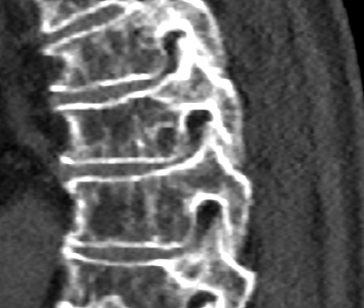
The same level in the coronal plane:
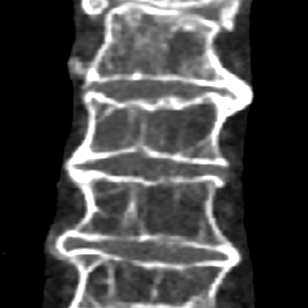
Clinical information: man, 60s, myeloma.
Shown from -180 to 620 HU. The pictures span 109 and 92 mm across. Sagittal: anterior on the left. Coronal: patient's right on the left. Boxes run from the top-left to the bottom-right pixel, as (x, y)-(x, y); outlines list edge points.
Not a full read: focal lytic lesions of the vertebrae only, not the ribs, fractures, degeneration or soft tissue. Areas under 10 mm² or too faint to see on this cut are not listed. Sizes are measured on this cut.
Two enlarged CT reformats of a vertebra, sagittal then coronal, standard (polyenergetic) image; low-dose technique without contrast.
The pictures show the thoracic spine.
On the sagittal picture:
- Osteolytic lesion, 0.4 x 0.3 cm, at (60, 4)-(71, 16).
- Osteolytic lesion, 1.3 x 0.7 cm, seen as 3 separate areas, of which the first was measured, (82, 39)-(111, 78), (105, 31)-(123, 53) and (128, 26)-(138, 44).
- Osteolytic lesion, 0.7 x 0.6 cm, at (132, 52)-(153, 72).
- Osteolytic lesion, 2.9 x 1.6 cm, seen as 2 separate areas, of which the first was measured, outline (142, 97) (165, 106) (176, 119) (159, 119) (159, 109) (155, 109) (146, 122) (142, 122) (137, 115) (132, 115) (127, 141) (118, 146) (116, 156) (109, 154) (112, 138) (107, 127) (101, 129) (104, 135) (94, 142) (90, 142) (83, 134) (83, 110) (129, 107) (133, 101) and (157, 127)-(176, 154).
- Osteolytic lesion, 2.0 x 1.5 cm, seen as 2 separate areas, of which the first was measured, (89, 186)-(143, 238) and (157, 186)-(182, 226).
- Osteolytic lesion, partly visible, seen as 3 separate areas, outline (83, 264) (91, 264) (100, 271) (109, 267) (113, 283) (116, 283) (123, 273) (130, 274) (130, 286) (139, 304) (132, 307) (117, 291) (101, 296) (93, 293) (86, 299) (86, 290) (80, 282) (82, 276) (79, 272), (141, 268)-(163, 288) and (154, 292)-(176, 307).
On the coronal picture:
Osteolytic lesion, 0.5 x 0.3 cm, at (141, 15)-(152, 31).
Osteolytic lesion, 1.3 x 0.9 cm, at (167, 32)-(199, 72).
Osteolytic lesion, 2.0 x 1.3 cm, seen as 2 separate areas, of which the first was measured, (149, 104)-(214, 151) and (95, 108)-(140, 149).
Osteolytic lesion, 2.2 x 1.5 cm, seen as 2 separate areas, of which the first was measured, (139, 186)-(205, 237) and (92, 181)-(127, 233).
Osteolytic lesion, 1.4 x 1.0 cm, seen as 3 separate areas, of which the first was measured, (115, 266)-(153, 301), outline (208, 268) (215, 269) (217, 273) (197, 293) (184, 301) (169, 302) (160, 299) (160, 284) (167, 273) (174, 272) (180, 278) (179, 284) (183, 286) (186, 280) (203, 278) and (86, 266)-(107, 301).